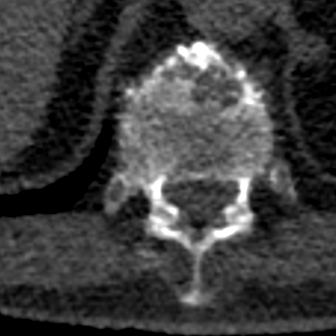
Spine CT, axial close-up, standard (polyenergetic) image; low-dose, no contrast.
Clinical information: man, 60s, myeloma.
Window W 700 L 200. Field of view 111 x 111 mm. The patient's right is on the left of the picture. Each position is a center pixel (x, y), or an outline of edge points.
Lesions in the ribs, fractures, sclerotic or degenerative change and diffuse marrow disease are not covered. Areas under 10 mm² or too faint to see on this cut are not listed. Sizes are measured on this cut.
The slice lies in the thoracic spine.
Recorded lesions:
22 x 11 mm focal osteolytic lesion, outline (184, 65) (192, 69) (195, 77) (207, 72) (215, 80) (234, 81) (239, 93) (236, 91) (226, 93) (233, 95) (237, 100) (236, 103) (223, 109) (220, 107) (219, 100) (208, 98) (202, 103) (192, 100) (191, 90) (196, 87) (196, 84) (185, 75) (182, 69).
Total: one focal osteolytic lesion.